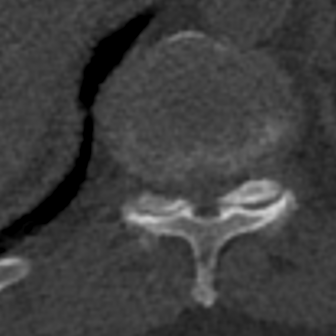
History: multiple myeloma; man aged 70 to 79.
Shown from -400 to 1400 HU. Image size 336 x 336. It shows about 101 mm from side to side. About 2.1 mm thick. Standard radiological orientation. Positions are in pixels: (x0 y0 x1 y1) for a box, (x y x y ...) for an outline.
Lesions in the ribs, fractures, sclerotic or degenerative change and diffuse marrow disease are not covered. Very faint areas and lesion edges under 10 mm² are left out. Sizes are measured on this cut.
Transverse CT image centered on the spine, conventional reconstruction; non-contrast, dual-layer spectral CT.
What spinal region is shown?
Thoracic spine.
The slice cuts parts of T11 and T12.
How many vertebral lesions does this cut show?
No focal lytic lesion is marked on this image.